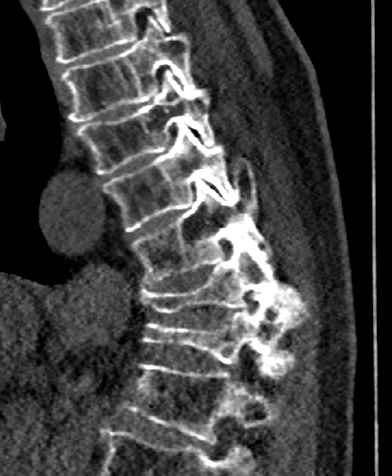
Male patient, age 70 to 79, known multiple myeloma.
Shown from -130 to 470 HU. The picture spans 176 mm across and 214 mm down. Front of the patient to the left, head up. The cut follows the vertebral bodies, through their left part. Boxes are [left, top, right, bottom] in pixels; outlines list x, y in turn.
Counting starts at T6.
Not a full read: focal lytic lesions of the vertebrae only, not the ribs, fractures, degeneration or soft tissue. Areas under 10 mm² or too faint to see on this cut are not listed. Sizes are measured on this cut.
Sagittal CT reformat of the spine, standard (polyenergetic) image; unenhanced low-dose dual-energy scan.
The image shows T6 to L3.
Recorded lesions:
Focal lytic lesion, 15 mm, seen as 2 separate areas, of which the first was measured, outline [59, 27, 70, 27, 70, 31, 74, 34, 76, 40, 81, 43, 83, 50, 76, 55, 72, 55, 64, 44, 65, 39] and [92, 8, 102, 18]; about 0 HU inside. Focal lytic lesion, partly visible, at [112, 0, 120, 6]. 18 mm focal lytic lesion, outline [94, 69, 100, 73, 100, 80, 97, 87, 100, 89, 100, 103, 102, 107, 98, 109, 87, 96, 80, 96, 78, 92, 78, 89, 84, 89, 86, 87, 86, 82]; about -30 HU inside. 6 mm focal lytic lesion, at [121, 68, 131, 80]. Focal lytic lesion, 6 mm, at [140, 75, 152, 88]. 6 mm focal lytic lesion, at [171, 41, 183, 51]. 16 mm focal lytic lesion, seen as 2 separate areas, of which the first was measured, [117, 122, 150, 151] and [99, 132, 122, 161]; about -10 HU inside. 19 mm focal lytic lesion, outline [180, 104, 183, 106, 183, 110, 180, 113, 170, 116, 163, 125, 162, 134, 147, 128, 147, 122, 151, 119, 149, 113, 156, 105, 160, 105, 165, 113, 169, 113, 172, 108]; about 0 HU inside. 25 mm focal lytic lesion, seen as 2 separate areas, of which the first was measured, outline [152, 168, 156, 168, 161, 176, 161, 180, 166, 182, 169, 189, 168, 203, 165, 206, 160, 206, 153, 201, 152, 211, 146, 213, 141, 208, 139, 210, 139, 218, 136, 219, 130, 211, 130, 198, 134, 192, 134, 186, 144, 182, 156, 195, 162, 189, 153, 184] and [167, 168, 186, 180]; about 0 HU inside. Focal lytic lesion, 22 mm, seen as 2 separate areas, of which the first was measured, [182, 206, 224, 244] and [149, 250, 181, 268]; about -30 HU inside. Focal lytic lesion, 5 mm, at [236, 201, 245, 210]. 28 mm focal lytic lesion, seen as 2 separate areas, of which the first was measured, outline [179, 377, 187, 378, 190, 382, 206, 381, 210, 378, 222, 379, 222, 388, 215, 396, 213, 407, 208, 415, 203, 415, 195, 421, 188, 421, 182, 417, 173, 418, 173, 410, 176, 409, 173, 400, 177, 387, 175, 382] and [149, 404, 165, 412]; about -20 HU inside. Focal lytic lesion, 4 mm, at [158, 383, 165, 390]. Partly visible focal lytic lesion, outline [126, 440, 137, 443, 144, 449, 158, 452, 157, 457, 160, 460, 146, 468, 149, 472, 152, 473, 155, 467, 178, 452, 185, 461, 182, 469, 185, 472, 179, 475, 113, 475, 114, 466, 122, 464, 119, 462, 117, 450]; about -30 HU inside.
Summary: 14 focal lytic lesions.